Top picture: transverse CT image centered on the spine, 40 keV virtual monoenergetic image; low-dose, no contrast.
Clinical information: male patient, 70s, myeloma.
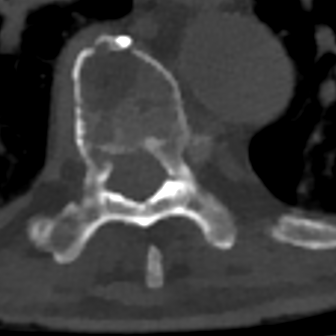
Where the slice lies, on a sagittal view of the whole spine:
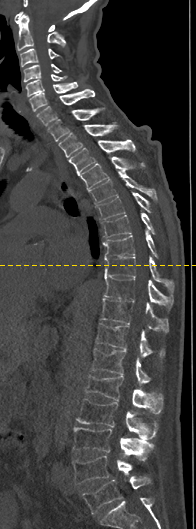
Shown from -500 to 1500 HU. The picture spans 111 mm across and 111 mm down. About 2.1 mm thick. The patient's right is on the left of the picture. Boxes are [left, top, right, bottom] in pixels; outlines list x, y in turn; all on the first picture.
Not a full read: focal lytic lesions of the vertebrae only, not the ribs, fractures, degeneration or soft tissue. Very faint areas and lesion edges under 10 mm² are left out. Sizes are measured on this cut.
Levels in the slice: T8 and T9.
Spine lesions on this image:
[{"label": "focal lytic lesion", "size": "32 x 19 mm", "location": "outline [99, 45, 105, 45, 109, 51, 129, 51, 138, 60, 135, 87, 128, 97, 123, 97, 112, 108, 111, 141, 93, 141, 89, 137, 101, 119, 101, 112, 89, 110, 80, 81, 83, 64, 95, 54]"},
{"label": "focal lytic lesion", "size": "6 x 4 mm", "location": "[92, 149, 106, 164]"},
{"label": "focal lytic lesion", "size": "6 x 4 mm", "location": "[137, 98, 153, 112]"}]